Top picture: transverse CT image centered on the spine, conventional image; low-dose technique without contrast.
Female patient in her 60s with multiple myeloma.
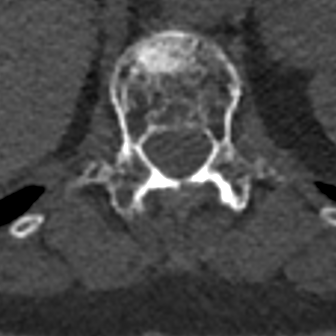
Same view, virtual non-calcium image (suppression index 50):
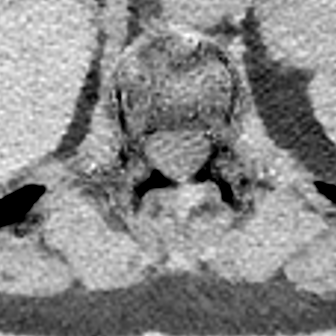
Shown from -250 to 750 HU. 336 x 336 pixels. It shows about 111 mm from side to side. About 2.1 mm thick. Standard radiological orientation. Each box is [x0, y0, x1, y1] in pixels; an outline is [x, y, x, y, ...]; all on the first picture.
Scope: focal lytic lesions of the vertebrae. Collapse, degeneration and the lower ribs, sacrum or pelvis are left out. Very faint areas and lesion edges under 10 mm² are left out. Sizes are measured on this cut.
Lumbar spine.
This is L1.
L1 lies at [106, 31, 279, 216].
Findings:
Focal lytic lesion, 1.6 x 1.0 cm, seen as 4 separate areas, of which the first was measured, outline [131, 90, 140, 93, 148, 104, 154, 102, 155, 93, 159, 95, 158, 106, 151, 107, 145, 113, 144, 129, 137, 136, 134, 136, 127, 128, 127, 112, 136, 105, 136, 100, 130, 93], outline [220, 69, 230, 77, 227, 96, 224, 98, 219, 96, 219, 88, 214, 83, 208, 83, 201, 89, 198, 87, 207, 73, 217, 72], [178, 87, 194, 98] and [118, 63, 131, 79].
Focal lytic lesion, 1.1 x 0.5 cm, at [210, 108, 224, 139].